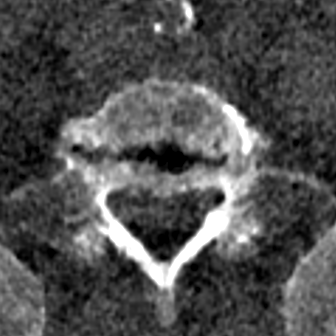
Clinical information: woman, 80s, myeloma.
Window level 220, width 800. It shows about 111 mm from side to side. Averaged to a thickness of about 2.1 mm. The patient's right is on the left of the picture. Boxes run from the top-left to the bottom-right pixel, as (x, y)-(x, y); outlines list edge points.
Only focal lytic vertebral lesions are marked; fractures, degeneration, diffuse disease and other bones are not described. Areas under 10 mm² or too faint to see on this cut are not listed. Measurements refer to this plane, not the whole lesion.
Axial CT of the spine, zoomed in, conventional image; low-dose, no contrast.
The slice lies in the lumbar spine.
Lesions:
No lytic lesion is recorded on this cut.